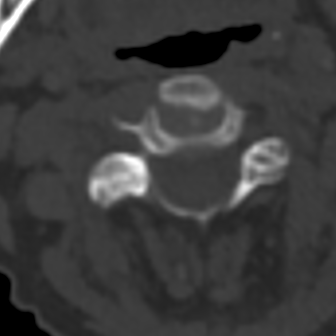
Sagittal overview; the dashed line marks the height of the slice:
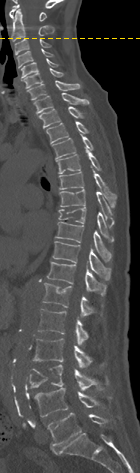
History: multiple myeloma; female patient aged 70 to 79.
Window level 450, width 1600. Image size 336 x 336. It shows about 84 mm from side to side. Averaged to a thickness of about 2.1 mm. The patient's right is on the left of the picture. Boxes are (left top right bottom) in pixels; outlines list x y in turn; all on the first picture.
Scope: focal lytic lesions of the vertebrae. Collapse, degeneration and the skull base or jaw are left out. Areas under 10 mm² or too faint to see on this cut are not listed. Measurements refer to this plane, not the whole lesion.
First image: transverse CT image centered on the spine, conventional reconstruction; unenhanced low-dose dual-energy scan.
Levels in the slice: C2 and C3.
Lesions:
No lytic lesion is recorded on this cut.